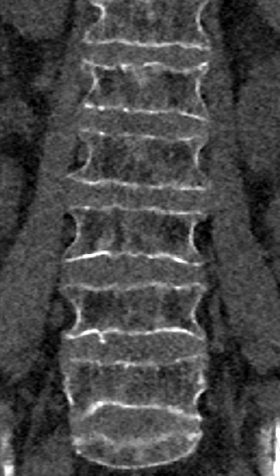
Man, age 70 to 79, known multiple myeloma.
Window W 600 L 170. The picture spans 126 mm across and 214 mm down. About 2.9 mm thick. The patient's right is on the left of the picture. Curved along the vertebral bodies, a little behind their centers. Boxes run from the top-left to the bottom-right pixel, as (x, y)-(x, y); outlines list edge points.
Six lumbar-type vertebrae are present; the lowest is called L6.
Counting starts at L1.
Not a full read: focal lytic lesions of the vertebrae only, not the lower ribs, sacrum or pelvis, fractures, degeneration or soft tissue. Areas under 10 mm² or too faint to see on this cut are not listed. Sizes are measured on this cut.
Coronal reconstruction of a spine CT, standard (polyenergetic) image; low-dose, no contrast.
Vertebrae in view: L1 to L6.
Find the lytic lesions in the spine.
- 7 x 4 mm osteolytic lesion, at (133, 19)-(148, 28).
- 13 x 10 mm osteolytic lesion, outline (177, 18) (192, 21) (187, 23) (186, 26) (196, 27) (197, 31) (195, 34) (197, 37) (192, 41) (188, 41) (184, 38) (175, 39) (175, 29) (172, 25); about 10 HU inside.
- 13 x 9 mm osteolytic lesion, in 2 parts (size of the first), (96, 69)-(123, 89) and (119, 84)-(137, 91); about -30 HU inside.
- 10 x 5 mm osteolytic lesion, at (164, 72)-(185, 83).
- 13 x 9 mm osteolytic lesion, outline (181, 142) (186, 145) (190, 157) (186, 160) (177, 160) (173, 162) (165, 161) (163, 159) (163, 151) (169, 149) (173, 144); about -20 HU inside.
- 16 x 12 mm osteolytic lesion, in 4 parts (size of the first), outline (171, 216) (182, 222) (188, 228) (188, 233) (183, 239) (177, 239) (175, 241) (172, 250) (164, 250) (165, 243) (163, 241) (163, 234) (165, 232) (165, 227) (169, 223) (164, 223) (163, 220) (165, 217), outline (86, 215) (95, 217) (101, 223) (101, 233) (95, 243) (95, 249) (90, 252) (81, 253) (81, 250) (85, 246) (81, 228) (85, 223), (132, 234)-(140, 244) and (115, 220)-(121, 233); about -30 HU inside.
- 22 x 14 mm osteolytic lesion, outline (108, 291) (112, 291) (112, 294) (116, 298) (127, 299) (125, 305) (122, 308) (112, 309) (93, 324) (86, 321) (87, 319) (83, 316) (83, 312) (87, 294) (90, 292) (97, 294); about -20 HU inside.
- 15 x 10 mm osteolytic lesion, outline (172, 290) (180, 297) (183, 297) (178, 302) (181, 308) (180, 313) (183, 321) (179, 318) (168, 319) (165, 316) (163, 305) (166, 304) (167, 301) (164, 298) (165, 295); about -20 HU inside.
- 17 x 8 mm osteolytic lesion, outline (162, 367) (170, 369) (179, 367) (178, 378) (181, 381) (180, 384) (183, 386) (192, 385) (192, 387) (188, 388) (182, 386) (176, 388) (173, 381) (159, 373) (159, 370); about -20 HU inside.